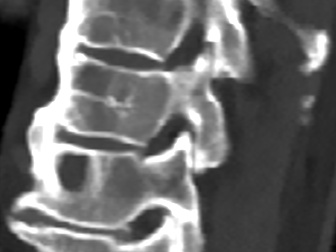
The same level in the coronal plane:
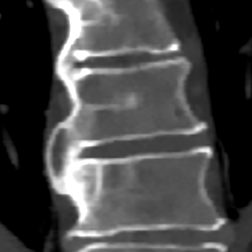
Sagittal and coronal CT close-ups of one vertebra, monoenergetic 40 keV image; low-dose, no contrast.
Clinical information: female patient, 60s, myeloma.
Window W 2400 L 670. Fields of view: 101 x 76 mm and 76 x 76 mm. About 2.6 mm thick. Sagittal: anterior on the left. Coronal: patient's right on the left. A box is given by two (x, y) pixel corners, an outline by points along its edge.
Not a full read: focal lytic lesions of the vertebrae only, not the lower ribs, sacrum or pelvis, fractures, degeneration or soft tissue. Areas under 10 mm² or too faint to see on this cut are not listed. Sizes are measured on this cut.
Region: thoracic and lumbar spine.
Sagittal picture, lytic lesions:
Lytic lesion, 1.0 x 0.7 cm, at (81, 66)-(107, 94).
Lytic lesion, 1.1 x 0.8 cm, at (61, 156)-(86, 191).
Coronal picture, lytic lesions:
Lytic lesion, 1.1 x 0.3 cm, at (53, 131)-(65, 167).
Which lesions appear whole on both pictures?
Sagittal (61, 156)-(86, 191) matches coronal (53, 131)-(65, 167); AP 8 mm, transverse 4 mm, craniocaudal 11 mm.